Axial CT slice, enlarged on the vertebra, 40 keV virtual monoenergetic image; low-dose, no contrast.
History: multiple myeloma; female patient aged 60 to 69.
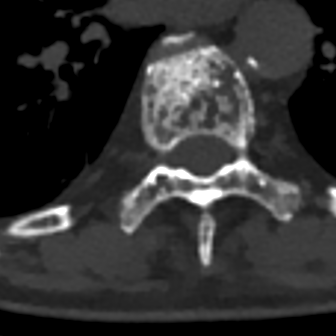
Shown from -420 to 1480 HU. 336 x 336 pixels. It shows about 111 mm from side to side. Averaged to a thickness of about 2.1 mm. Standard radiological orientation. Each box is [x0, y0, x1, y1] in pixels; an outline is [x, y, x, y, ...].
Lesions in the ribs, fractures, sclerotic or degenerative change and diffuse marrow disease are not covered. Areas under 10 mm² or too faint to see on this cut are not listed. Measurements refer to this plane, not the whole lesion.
Region: thoracic spine.
Vertebra: [121, 46, 297, 231].
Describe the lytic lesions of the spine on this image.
21 mm focal osteolytic lesion, seen as 3 separate areas, of which the first was measured, outline [210, 62, 218, 69, 232, 67, 235, 79, 233, 89, 238, 100, 238, 118, 233, 122, 224, 122, 220, 119, 220, 116, 228, 114, 233, 106, 225, 95, 217, 92, 221, 86, 221, 82, 214, 77, 218, 69, 213, 68], outline [201, 91, 208, 96, 213, 96, 218, 105, 215, 122, 209, 128, 202, 125, 207, 117, 206, 102, 202, 99, 198, 110, 190, 107, 192, 100] and [180, 112, 188, 125].
Total: one focal osteolytic lesion.